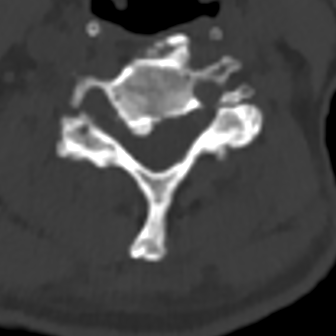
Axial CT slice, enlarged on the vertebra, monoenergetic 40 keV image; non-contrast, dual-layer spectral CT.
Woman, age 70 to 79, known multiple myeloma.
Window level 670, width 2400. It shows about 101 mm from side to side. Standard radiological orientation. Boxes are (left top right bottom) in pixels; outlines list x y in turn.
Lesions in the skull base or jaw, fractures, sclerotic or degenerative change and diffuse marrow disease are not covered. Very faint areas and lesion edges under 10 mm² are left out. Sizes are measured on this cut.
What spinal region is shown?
Cervical spine.
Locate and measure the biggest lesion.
No lytic lesion was outlined on this cut.